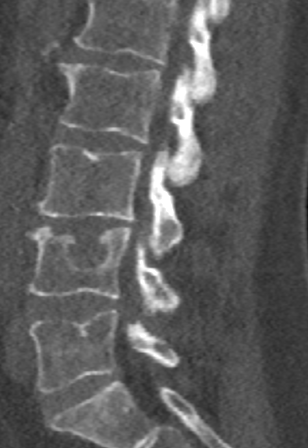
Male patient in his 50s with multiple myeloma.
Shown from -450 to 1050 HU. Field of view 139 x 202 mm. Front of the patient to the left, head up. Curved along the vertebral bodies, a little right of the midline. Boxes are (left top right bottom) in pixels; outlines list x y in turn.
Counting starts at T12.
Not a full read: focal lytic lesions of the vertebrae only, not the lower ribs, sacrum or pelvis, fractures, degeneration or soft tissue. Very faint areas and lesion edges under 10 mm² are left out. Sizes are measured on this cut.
Sagittal CT reformat of the spine, standard (polyenergetic) image; low-dose technique without contrast.
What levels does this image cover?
Levels shown: T12 to L5.
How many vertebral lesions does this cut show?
One focal lytic lesion.
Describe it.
- Focal lytic lesion, 10 x 4 mm, at (43 353 52 374).